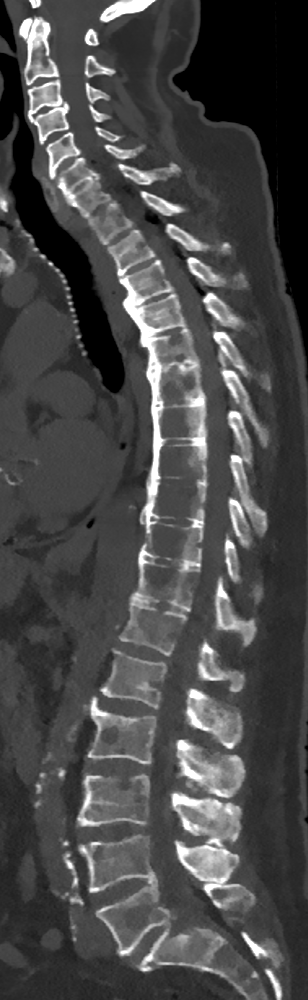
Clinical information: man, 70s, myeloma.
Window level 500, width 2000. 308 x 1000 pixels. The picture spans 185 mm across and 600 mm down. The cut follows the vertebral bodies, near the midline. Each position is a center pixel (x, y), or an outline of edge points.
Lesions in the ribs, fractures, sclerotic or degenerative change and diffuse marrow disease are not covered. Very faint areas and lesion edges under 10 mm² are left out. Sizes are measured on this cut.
Spine CT, sagittal reformat, monoenergetic 40 keV image; unenhanced low-dose dual-energy scan.
The image shows C1 to L5.
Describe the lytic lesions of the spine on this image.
- Focal lytic lesion, 5 x 3 mm, at center (30, 74).
- Focal lytic lesion, 7 x 4 mm, at center (44, 61).
- Focal lytic lesion, 5 x 3 mm, at center (64, 141).
- Focal lytic lesion, 6 x 4 mm, at center (141, 245).
- Focal lytic lesion, 12 x 6 mm, at center (157, 277).
- Focal lytic lesion, 10 x 7 mm, seen as 2 separate areas, of which the first was measured, center (176, 339) and center (179, 357).
- Focal lytic lesion, 22 x 13 mm, at center (177, 387).
- Focal lytic lesion, 22 x 17 mm, outline (167, 408) (183, 408) (185, 411) (183, 421) (188, 428) (188, 434) (186, 436) (163, 437) (161, 433) (161, 426) (163, 424) (163, 412).
- Focal lytic lesion, 28 x 19 mm, outline (162, 447) (183, 448) (180, 451) (184, 455) (186, 463) (191, 468) (191, 471) (196, 474) (196, 477) (183, 478) (170, 475) (161, 478) (160, 451).
- Focal lytic lesion, 28 x 20 mm, outline (162, 484) (196, 487) (196, 494) (191, 498) (189, 516) (177, 518) (158, 514) (158, 510) (155, 507) (156, 499) (160, 490) (158, 487).
- Focal lytic lesion, 24 x 19 mm, outline (155, 525) (178, 528) (184, 532) (186, 538) (183, 541) (181, 553) (178, 557) (160, 556) (152, 549) (153, 536) (151, 532).
- Focal lytic lesion, 20 x 13 mm, at center (160, 577).
- Focal lytic lesion, 12 x 9 mm, at center (191, 582).
- Focal lytic lesion, 12 x 10 mm, at center (109, 735).
- Focal lytic lesion, 6 x 3 mm, at center (119, 751).
- Focal lytic lesion, 18 x 14 mm, at center (138, 917).